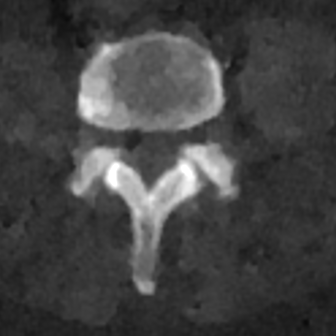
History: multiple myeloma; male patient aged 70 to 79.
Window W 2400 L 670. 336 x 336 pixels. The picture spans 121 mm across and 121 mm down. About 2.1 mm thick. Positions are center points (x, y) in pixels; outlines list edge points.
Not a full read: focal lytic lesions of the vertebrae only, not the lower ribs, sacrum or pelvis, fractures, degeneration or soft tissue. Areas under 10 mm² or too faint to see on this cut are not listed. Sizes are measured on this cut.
Transverse CT image centered on the spine, monoenergetic 40 keV image; unenhanced low-dose dual-energy scan.
Lumbar spine.
Findings:
No lytic lesion is recorded on this cut.